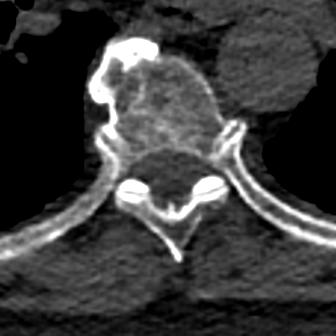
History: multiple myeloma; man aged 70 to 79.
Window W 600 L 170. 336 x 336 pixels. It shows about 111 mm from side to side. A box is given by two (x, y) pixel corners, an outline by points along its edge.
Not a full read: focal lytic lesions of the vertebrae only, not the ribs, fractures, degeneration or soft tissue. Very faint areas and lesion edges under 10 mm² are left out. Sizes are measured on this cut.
Spine CT, axial close-up, conventional reconstruction; low-dose technique without contrast.
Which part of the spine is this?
Region: thoracic spine.
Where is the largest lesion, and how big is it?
15 by 9 mm focal osteolytic lesion, outline (117, 64) (120, 65) (123, 73) (138, 80) (138, 88) (130, 94) (129, 101) (123, 110) (118, 108) (120, 85) (112, 84) (109, 80) (110, 71).
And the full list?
- 15 by 9 mm focal osteolytic lesion, outline (117, 64) (120, 65) (123, 73) (138, 80) (138, 88) (130, 94) (129, 101) (123, 110) (118, 108) (120, 85) (112, 84) (109, 80) (110, 71).
- 9 by 4 mm focal osteolytic lesion, at (145, 68)-(169, 81).
- 6 by 4 mm focal osteolytic lesion, at (151, 94)-(167, 107).
- 7 by 6 mm focal osteolytic lesion, at (202, 118)-(221, 137).